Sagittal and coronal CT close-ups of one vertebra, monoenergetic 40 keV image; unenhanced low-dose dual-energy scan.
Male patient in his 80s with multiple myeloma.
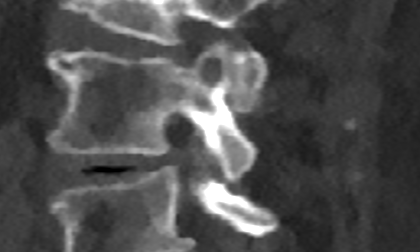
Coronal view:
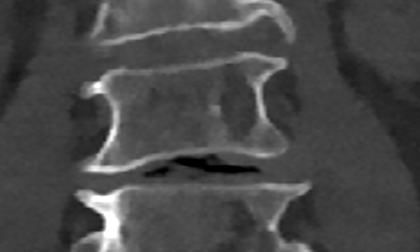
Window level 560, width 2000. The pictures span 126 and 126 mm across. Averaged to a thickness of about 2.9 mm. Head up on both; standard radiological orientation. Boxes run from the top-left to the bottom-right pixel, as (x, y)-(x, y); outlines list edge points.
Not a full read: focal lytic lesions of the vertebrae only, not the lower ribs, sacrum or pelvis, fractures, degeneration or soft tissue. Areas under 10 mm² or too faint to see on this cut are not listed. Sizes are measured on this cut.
The pictures show the lumbar spine.
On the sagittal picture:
- Lytic lesion, 2.4 x 1.6 cm, outline (112, 66) (116, 67) (119, 75) (116, 83) (120, 87) (130, 81) (135, 72) (142, 73) (142, 86) (139, 99) (123, 113) (123, 120) (113, 135) (107, 140) (99, 140) (88, 129) (89, 115) (81, 112) (78, 106) (85, 83) (95, 76) (104, 75).
- Lytic lesion, partly visible, at (82, 200)-(113, 251).
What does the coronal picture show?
- Lytic lesion, 2.3 x 1.0 cm, at (221, 64)-(255, 141).
- Lytic lesion, partly visible, at (84, 244)-(99, 251).
- Lytic lesion, partly visible, seen as 2 separate areas, outline (231, 200) (241, 202) (245, 206) (255, 220) (255, 226) (251, 233) (236, 245) (239, 251) (218, 251) (222, 244) (229, 243) (237, 237) (232, 229) (234, 211) (229, 203) and (254, 232)-(276, 251).
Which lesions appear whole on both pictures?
Sagittal (78, 66)-(142, 140) matches coronal (221, 64)-(255, 141); AP 19 mm, transverse 10 mm, craniocaudal 23 mm.